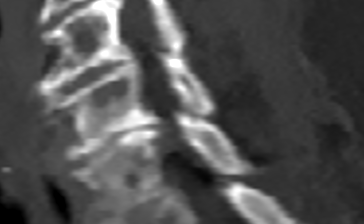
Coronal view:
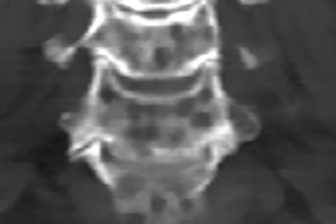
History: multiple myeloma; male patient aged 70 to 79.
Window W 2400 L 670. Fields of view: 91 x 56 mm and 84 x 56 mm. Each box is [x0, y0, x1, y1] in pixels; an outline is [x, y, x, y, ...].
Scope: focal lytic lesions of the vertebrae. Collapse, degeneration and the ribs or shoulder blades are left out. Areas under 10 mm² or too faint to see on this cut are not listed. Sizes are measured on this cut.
Two enlarged CT reformats of a vertebra, sagittal then coronal, monoenergetic 40 keV image; low-dose, no contrast.
Region: cervical and thoracic spine.
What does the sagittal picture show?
7 x 6 mm lytic lesion, at [73, 26, 95, 51]. 10 x 5 mm lytic lesion, at [92, 79, 126, 106].
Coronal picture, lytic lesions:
Lytic lesion, 5 x 3 mm, at [100, 88, 118, 101]. 11 x 8 mm lytic lesion, at [128, 103, 158, 140]. 9 x 5 mm lytic lesion, at [175, 98, 209, 126]. Lytic lesion, 5 x 4 mm, at [151, 193, 165, 211].
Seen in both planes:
The lesion at [92, 79, 126, 106] (sagittal) is the one at [175, 98, 209, 126] (coronal): 9 mm front to back, 9 mm side to side, 7 mm tall.